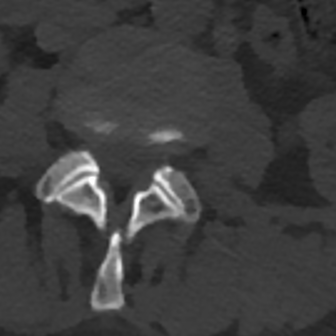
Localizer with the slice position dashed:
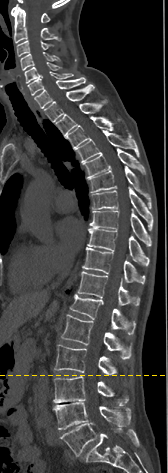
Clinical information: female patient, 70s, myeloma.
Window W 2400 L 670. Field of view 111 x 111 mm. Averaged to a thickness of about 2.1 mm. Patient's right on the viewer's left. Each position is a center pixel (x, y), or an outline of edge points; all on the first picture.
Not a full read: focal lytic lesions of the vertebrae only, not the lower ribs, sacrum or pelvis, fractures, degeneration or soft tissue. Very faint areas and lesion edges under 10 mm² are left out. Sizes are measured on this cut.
First image: axial CT of the spine, zoomed in, 40 keV virtual monoenergetic image; non-contrast, dual-layer spectral CT.
The slice cuts parts of L2 and L3.
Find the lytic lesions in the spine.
No lytic lesion was outlined on this cut.